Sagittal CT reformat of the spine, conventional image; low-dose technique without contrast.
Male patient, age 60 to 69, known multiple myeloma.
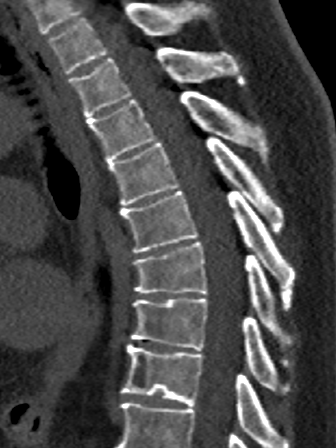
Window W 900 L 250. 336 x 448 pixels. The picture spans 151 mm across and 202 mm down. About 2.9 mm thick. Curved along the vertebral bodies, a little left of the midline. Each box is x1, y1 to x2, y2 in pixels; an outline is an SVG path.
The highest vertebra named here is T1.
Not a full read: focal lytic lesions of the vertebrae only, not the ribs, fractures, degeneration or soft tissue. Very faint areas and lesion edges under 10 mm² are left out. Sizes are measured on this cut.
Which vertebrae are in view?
Vertebrae in view: T1 to T10.
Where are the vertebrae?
T1: x1=27 y1=0 x2=79 y2=33; T2: x1=49 y1=2 x2=209 y2=73; T3: x1=69 y1=48 x2=243 y2=115; T4: x1=88 y1=90 x2=265 y2=162; T5: x1=108 y1=137 x2=283 y2=231; T6: x1=121 y1=190 x2=293 y2=307; T7: x1=134 y1=242 x2=290 y2=345; T8: x1=132 y1=300 x2=287 y2=392; T9: x1=121 y1=346 x2=287 y2=447; T10: x1=116 y1=404 x2=247 y2=447
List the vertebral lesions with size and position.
- Lytic lesion, 15 x 6 mm, at x1=132 y1=355 x2=146 y2=387; about 10 HU inside.